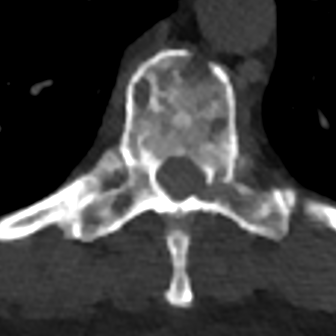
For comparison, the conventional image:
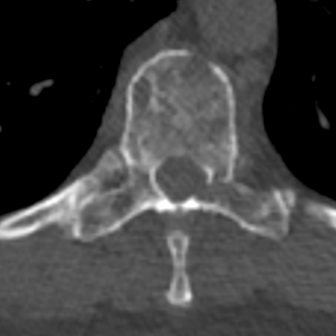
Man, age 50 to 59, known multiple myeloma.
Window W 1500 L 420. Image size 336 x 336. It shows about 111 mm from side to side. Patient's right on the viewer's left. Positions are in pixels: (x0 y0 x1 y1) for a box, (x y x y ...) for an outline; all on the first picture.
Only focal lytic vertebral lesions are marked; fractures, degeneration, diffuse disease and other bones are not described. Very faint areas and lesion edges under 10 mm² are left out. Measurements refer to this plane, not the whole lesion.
Top picture: spine CT, axial close-up, 40 keV virtual monoenergetic image; non-contrast, dual-layer spectral CT.
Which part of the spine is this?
Region: thoracic spine.
Levels in the slice: T10 and T11.
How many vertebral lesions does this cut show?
Four focal lytic lesions.
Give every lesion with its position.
Focal lytic lesion, 10 mm, at (133 80 149 110).
Focal lytic lesion, 7 mm, at (157 69 169 89).
Focal lytic lesion, 11 mm, at (179 56 211 81).
Focal lytic lesion, 6 mm, at (210 118 225 133).